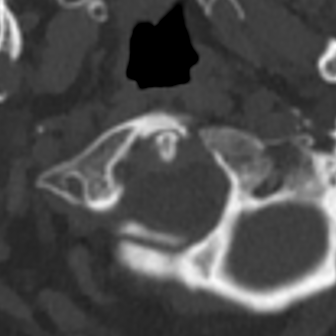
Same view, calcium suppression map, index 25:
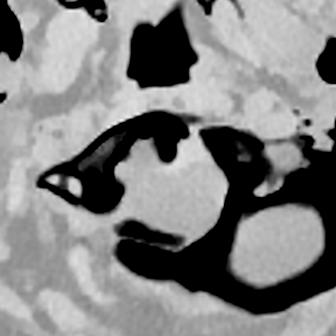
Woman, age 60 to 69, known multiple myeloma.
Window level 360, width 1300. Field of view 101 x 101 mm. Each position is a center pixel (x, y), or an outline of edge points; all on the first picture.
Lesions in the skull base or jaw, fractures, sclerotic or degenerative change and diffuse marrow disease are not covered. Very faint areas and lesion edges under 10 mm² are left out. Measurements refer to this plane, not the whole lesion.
First image: axial CT of the spine, zoomed in, monoenergetic 120 keV image; low-dose, no contrast.
The slice cuts parts of C1 and C2.
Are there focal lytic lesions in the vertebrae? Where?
No lytic lesion was outlined on this cut.